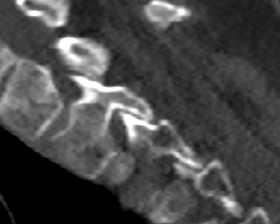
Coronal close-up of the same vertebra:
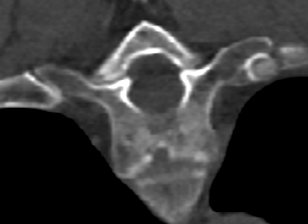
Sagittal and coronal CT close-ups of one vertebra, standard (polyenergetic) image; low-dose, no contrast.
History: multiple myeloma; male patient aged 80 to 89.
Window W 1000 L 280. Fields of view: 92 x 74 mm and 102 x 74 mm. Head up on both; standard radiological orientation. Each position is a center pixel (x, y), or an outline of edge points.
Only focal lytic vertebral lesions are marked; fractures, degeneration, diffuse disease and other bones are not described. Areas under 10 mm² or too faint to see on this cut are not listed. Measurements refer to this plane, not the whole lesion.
Cervical and thoracic spine.
The pictures are centered on T2. Also in view: C7, T1, T3, T4 and T5.
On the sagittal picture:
- 8 mm osteolytic lesion, at center (90, 154).
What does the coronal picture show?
5 mm osteolytic lesion, at center (123, 153).
6 mm osteolytic lesion, at center (214, 75).
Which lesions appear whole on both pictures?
The lesion at center (90, 154) (sagittal) is the one at center (123, 153) (coronal).